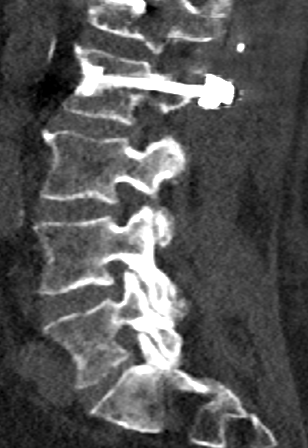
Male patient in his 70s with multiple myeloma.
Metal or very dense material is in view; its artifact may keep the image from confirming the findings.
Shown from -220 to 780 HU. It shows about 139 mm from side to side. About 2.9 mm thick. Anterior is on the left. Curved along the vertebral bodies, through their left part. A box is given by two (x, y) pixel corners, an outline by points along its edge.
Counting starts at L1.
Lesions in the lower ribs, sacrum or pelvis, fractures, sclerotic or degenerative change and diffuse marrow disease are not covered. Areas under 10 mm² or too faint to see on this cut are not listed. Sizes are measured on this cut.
Sagittal CT reformat of the spine, conventional reconstruction; low-dose, no contrast.
Vertebrae in view: L1 to L5.
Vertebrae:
L1: (88, 0)-(230, 53)
L2: (64, 46)-(195, 125)
L3: (40, 130)-(183, 245)
L4: (33, 206)-(181, 314)
L5: (42, 272)-(184, 387)
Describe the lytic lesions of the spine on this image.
11 by 8 mm focal osteolytic lesion, at (83, 159)-(106, 177); mean about 30 HU.